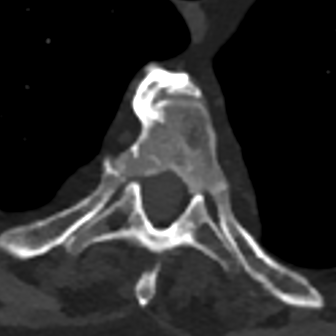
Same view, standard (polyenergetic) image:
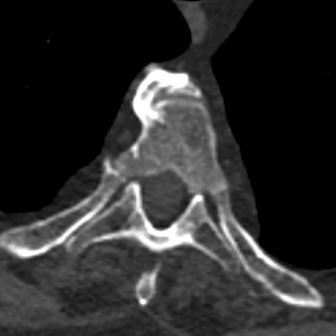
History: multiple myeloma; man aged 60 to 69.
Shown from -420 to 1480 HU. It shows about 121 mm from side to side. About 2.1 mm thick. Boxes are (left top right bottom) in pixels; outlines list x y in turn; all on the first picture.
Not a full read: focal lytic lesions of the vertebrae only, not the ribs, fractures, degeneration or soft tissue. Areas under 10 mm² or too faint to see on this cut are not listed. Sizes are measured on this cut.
First image: axial CT slice, enlarged on the vertebra, 40 keV virtual monoenergetic image; unenhanced low-dose dual-energy scan.
Region: thoracic spine.
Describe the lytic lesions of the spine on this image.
10 x 7 mm osteolytic lesion, outline (186 126 197 128 203 132 203 147 191 148 186 143 183 134). 8 x 6 mm osteolytic lesion, at (107 212 127 230). Osteolytic lesion, 8 x 6 mm, at (199 224 217 243).
In all, three osteolytic lesions on this image. The largest measures 10 x 7 mm.